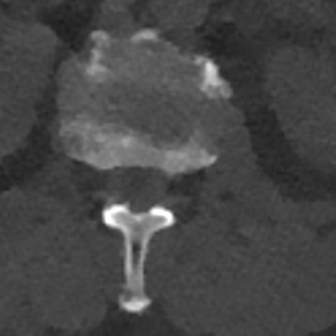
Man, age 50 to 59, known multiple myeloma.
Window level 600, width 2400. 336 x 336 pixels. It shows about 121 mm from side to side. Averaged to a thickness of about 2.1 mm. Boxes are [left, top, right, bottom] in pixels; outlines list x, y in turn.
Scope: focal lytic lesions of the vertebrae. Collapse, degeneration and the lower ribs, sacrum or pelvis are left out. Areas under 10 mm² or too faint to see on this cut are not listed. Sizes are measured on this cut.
Axial CT slice, enlarged on the vertebra, virtual monoenergetic reconstruction at 40 keV; low-dose, no contrast.
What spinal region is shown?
Region: lumbar spine.
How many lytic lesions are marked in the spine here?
No lytic lesion is recorded on this cut.